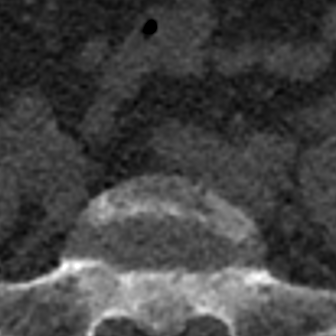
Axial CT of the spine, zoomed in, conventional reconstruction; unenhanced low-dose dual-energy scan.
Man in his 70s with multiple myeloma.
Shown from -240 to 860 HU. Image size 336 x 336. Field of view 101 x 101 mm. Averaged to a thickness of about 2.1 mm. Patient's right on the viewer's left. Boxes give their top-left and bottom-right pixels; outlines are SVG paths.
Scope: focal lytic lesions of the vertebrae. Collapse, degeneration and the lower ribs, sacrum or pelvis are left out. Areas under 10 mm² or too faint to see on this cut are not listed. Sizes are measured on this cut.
The slice lies in the lumbar spine.
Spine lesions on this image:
No lytic lesion was outlined on this cut.